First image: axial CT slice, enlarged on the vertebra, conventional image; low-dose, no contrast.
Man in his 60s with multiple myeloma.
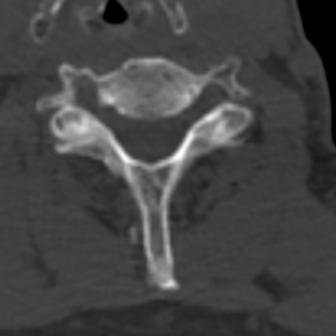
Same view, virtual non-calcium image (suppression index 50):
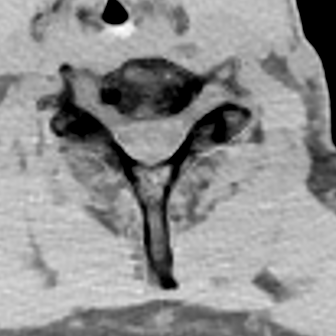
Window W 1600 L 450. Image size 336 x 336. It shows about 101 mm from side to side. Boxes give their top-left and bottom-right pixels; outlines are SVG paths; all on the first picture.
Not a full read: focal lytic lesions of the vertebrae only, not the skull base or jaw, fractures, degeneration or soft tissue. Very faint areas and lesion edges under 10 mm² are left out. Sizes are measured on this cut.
Cervical spine.
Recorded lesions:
No focal lytic lesion is marked on this image.